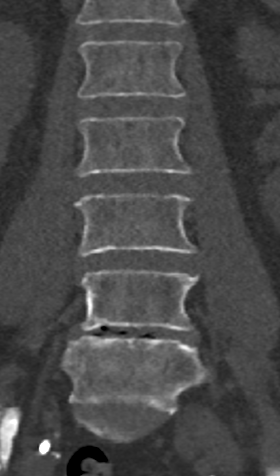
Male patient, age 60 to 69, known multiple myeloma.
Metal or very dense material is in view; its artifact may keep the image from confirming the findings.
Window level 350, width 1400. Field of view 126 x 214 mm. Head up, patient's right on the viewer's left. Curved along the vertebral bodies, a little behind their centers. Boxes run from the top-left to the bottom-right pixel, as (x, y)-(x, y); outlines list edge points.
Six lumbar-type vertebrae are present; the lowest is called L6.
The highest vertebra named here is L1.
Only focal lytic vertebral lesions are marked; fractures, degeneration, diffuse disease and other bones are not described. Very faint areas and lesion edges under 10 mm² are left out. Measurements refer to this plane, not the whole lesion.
Coronal CT reformat of the spine, conventional reconstruction; non-contrast, dual-layer spectral CT.
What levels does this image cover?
Levels shown: L1 to L6.
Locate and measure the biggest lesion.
9 mm lytic lesion, at (100, 275)-(110, 295).
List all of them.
7 mm lytic lesion, at (160, 46)-(170, 59).
9 mm lytic lesion, at (100, 275)-(110, 295).